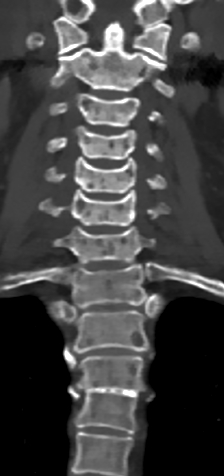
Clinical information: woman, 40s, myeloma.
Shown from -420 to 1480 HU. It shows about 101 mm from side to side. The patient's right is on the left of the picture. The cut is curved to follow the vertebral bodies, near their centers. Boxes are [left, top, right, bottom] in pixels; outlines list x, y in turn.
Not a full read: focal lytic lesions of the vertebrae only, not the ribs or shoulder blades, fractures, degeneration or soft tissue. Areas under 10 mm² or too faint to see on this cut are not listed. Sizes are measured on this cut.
Spine CT, coronal reformat, 40 keV virtual monoenergetic image; non-contrast, dual-layer spectral CT.
Vertebrae in view: C1 to T5.
Vertebrae:
C1: [26, 18, 199, 59]
C2: [50, 23, 174, 96]
C3: [50, 93, 161, 126]
C4: [48, 126, 159, 159]
C5: [45, 157, 166, 193]
C6: [39, 190, 168, 226]
C7: [54, 227, 153, 262]
T1: [72, 264, 145, 307]
T2: [74, 310, 148, 352]
T3: [80, 356, 143, 396]
T4: [76, 389, 136, 432]
T5: [72, 433, 131, 475]
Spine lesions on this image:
[{"label": "focal osteolytic lesion", "size": "0.9 x 0.4 cm", "location": "[85, 52, 97, 69]"},
{"label": "focal osteolytic lesion", "size": "0.6 x 0.4 cm", "location": "[76, 199, 85, 212]"},
{"label": "focal osteolytic lesion", "size": "0.7 x 0.5 cm", "location": "[131, 331, 142, 345]"},
{"label": "focal osteolytic lesion", "size": "0.5 x 0.4 cm", "location": "[128, 365, 136, 375]"},
{"label": "focal osteolytic lesion", "size": "0.5 x 0.3 cm", "location": "[82, 446, 88, 456]"},
{"label": "focal osteolytic lesion", "size": "0.6 x 0.4 cm", "location": "[115, 457, 123, 469]"}]